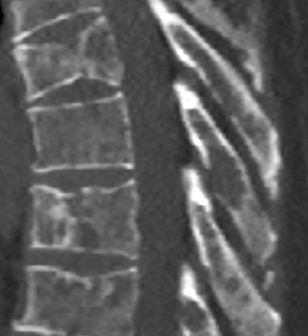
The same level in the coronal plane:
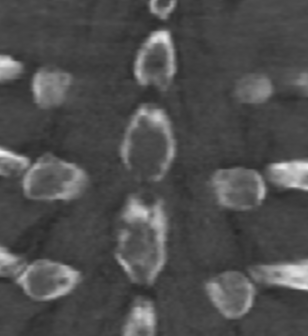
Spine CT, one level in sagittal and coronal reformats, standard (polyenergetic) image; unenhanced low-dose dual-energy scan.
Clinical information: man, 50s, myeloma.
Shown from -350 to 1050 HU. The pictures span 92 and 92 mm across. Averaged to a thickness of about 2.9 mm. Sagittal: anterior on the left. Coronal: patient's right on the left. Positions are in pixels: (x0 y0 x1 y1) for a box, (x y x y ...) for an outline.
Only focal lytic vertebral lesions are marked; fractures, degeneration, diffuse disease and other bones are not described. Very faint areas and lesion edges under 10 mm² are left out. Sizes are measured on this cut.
The pictures show the thoracic spine.
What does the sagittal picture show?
Focal osteolytic lesion, partly visible, at (45 0 74 18).
Focal osteolytic lesion, 5 by 4 mm, at (36 76 52 88).
Focal osteolytic lesion, 9 by 8 mm, outline (100 31 107 33 107 42 110 46 110 57 106 60 85 54 89 36); mean about 90 HU.
Focal osteolytic lesion, 9 by 6 mm, seen as 2 separate areas, of which the first was measured, outline (80 222 90 224 97 234 97 245 94 248 83 246 76 240 76 230) and (37 216 52 242); mean about 50 HU.
Focal osteolytic lesion, 10 by 6 mm, seen as 3 separate areas, of which the first was measured, outline (117 277 129 279 130 289 116 306 109 306 108 297 114 292), (55 281 81 294) and (66 323 81 335).
Focal osteolytic lesion, 9 by 6 mm, outline (189 302 205 316 197 330 191 329 186 318 180 313 180 308); mean about 60 HU.
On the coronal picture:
Focal osteolytic lesion, 9 by 8 mm, outline (144 148 159 152 156 169 149 174 138 170 131 162 132 155); mean about 30 HU.